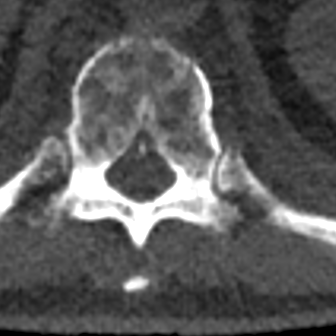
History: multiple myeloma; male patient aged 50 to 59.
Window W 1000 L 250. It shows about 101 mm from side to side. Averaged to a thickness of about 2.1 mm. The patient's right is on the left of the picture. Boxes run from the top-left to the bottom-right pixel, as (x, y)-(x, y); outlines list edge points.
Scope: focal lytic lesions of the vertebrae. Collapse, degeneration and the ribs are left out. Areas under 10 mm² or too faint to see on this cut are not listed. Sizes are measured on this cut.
Transverse CT image centered on the spine, conventional image; low-dose, no contrast.
Thoracic spine.
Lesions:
34 x 23 mm lytic lesion, in 2 parts (size of the first), outline (121, 51) (133, 54) (137, 60) (147, 60) (154, 54) (166, 55) (173, 74) (154, 84) (155, 95) (181, 89) (187, 71) (192, 72) (191, 103) (181, 126) (171, 131) (160, 124) (154, 94) (142, 94) (131, 100) (132, 117) (125, 125) (114, 122) (117, 115) (114, 107) (106, 107) (89, 119) (94, 106) (91, 96) (83, 94) (79, 87) (86, 77) (94, 76) (110, 94) (124, 92) (129, 84) (126, 71) (108, 62) (112, 54) and (95, 128)-(106, 145).